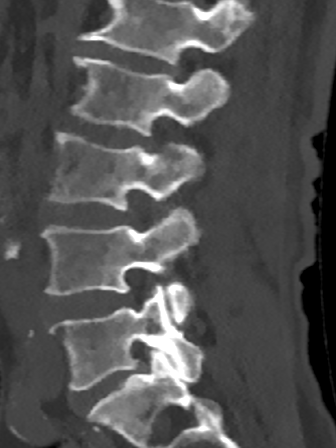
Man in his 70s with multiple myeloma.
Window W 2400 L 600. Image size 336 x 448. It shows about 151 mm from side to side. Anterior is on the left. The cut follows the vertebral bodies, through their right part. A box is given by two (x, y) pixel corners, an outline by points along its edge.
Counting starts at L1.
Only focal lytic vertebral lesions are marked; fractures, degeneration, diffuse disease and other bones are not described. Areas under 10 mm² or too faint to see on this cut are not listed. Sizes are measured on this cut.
Spine CT, sagittal reformat, monoenergetic 40 keV image; non-contrast, dual-layer spectral CT.
Vertebrae in view: L1 to L5.
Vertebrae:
L1: (84, 0)-(252, 63)
L2: (71, 35)-(228, 135)
L3: (47, 133)-(202, 210)
L4: (41, 209)-(196, 323)
L5: (49, 285)-(202, 390)
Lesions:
8 mm focal osteolytic lesion, at (63, 158)-(78, 173).